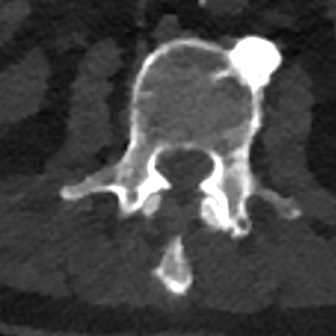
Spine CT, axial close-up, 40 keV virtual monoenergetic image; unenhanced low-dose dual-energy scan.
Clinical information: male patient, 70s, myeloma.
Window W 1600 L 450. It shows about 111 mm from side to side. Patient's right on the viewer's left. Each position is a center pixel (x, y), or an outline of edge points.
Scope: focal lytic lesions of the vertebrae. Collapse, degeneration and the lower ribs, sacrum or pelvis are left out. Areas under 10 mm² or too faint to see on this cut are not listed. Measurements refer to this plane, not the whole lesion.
Region: lumbar spine.
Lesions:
Lytic lesion, 1.7 x 0.7 cm, at center (199, 59).
In all, one lytic lesion on this image.